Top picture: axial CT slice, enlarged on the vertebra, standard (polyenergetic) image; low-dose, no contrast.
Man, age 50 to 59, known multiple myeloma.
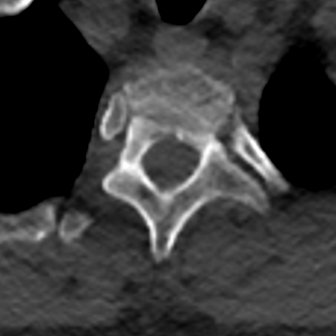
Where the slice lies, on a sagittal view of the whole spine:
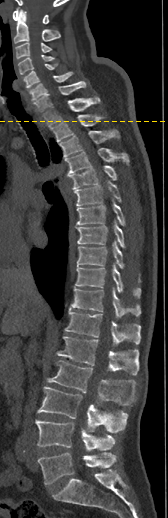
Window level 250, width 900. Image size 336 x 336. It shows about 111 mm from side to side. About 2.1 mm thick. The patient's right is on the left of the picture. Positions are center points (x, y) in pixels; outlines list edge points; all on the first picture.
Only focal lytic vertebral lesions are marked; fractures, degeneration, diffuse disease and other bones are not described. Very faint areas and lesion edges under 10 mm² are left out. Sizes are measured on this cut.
The slice cuts parts of T1, T2 and T3.
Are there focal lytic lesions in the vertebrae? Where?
1.3 x 0.7 cm lytic lesion, outline (188, 73) (201, 75) (208, 82) (211, 90) (207, 91) (204, 86) (201, 86) (199, 89) (201, 94) (196, 95) (191, 92) (189, 80) (182, 86) (174, 85) (178, 75); mean about 120 HU.
Total: one lytic lesion.